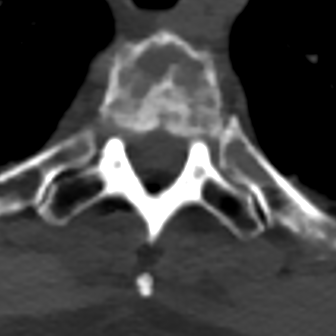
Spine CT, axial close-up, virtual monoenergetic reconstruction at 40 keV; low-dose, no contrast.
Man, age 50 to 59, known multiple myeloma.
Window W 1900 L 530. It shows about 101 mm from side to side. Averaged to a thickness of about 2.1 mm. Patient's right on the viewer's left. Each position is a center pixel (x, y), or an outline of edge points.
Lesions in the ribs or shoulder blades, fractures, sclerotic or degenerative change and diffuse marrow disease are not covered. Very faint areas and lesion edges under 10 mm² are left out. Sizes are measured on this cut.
Region: thoracic spine.
Recorded lesions:
26 mm lytic lesion, outline (167, 45) (180, 48) (192, 60) (202, 64) (203, 67) (197, 74) (196, 87) (192, 91) (186, 91) (182, 85) (177, 85) (175, 72) (180, 64) (170, 63) (149, 84) (148, 91) (142, 97) (132, 97) (131, 87) (134, 80) (123, 87) (118, 75) (132, 70) (133, 78) (141, 79) (135, 65) (138, 58) (151, 48) (163, 48).
Summary: one lytic lesion.